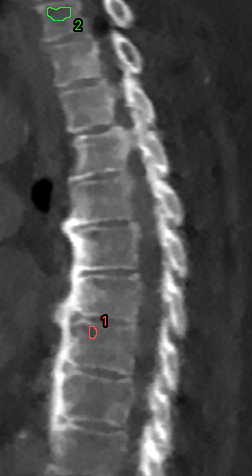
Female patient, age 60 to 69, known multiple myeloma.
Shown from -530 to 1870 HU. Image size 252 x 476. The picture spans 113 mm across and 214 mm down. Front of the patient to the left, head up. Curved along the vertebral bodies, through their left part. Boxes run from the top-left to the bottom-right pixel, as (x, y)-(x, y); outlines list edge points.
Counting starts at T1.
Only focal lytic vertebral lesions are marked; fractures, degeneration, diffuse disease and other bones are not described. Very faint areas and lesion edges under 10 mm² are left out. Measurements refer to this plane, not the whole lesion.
Spine CT, sagittal reformat, virtual monoenergetic reconstruction at 40 keV; non-contrast, dual-layer spectral CT.
The image shows T1 to T10.
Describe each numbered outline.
1. 5 x 2 mm focal lytic lesion, at (90, 327)-(95, 337).
2. 10 x 5 mm focal lytic lesion, at (48, 8)-(69, 19).